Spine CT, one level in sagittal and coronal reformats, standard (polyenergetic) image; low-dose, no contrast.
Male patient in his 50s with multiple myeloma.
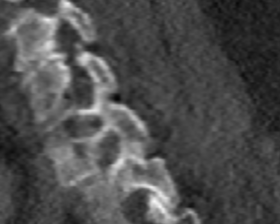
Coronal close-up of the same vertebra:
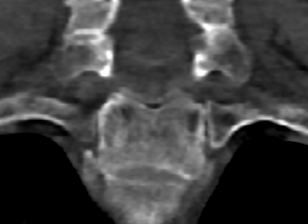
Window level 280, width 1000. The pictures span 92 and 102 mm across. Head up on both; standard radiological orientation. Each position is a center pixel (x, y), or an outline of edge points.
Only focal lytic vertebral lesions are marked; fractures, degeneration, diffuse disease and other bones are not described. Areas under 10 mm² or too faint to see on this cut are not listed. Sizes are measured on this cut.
The pictures show the cervical and thoracic spine.
Centered on T1. Also in view: C6, C7, T2 and T3.
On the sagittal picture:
[{"label": "lytic lesion", "size": "10 by 6 mm", "location": "center (77, 127)"}]
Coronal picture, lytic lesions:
[{"label": "lytic lesion", "size": "6 by 4 mm", "location": "center (127, 114)"},
{"label": "lytic lesion", "size": "7 by 4 mm", "location": "center (192, 121)"}]
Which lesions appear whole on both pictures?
Sagittal center (77, 127) matches coronal center (192, 121); AP 9 mm, transverse 4 mm, craniocaudal 7 mm.